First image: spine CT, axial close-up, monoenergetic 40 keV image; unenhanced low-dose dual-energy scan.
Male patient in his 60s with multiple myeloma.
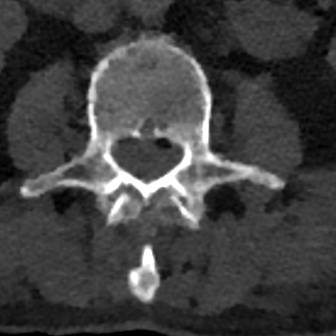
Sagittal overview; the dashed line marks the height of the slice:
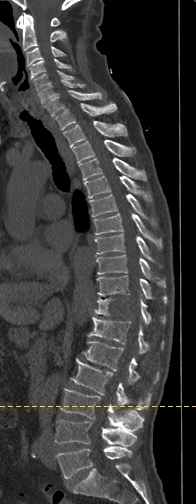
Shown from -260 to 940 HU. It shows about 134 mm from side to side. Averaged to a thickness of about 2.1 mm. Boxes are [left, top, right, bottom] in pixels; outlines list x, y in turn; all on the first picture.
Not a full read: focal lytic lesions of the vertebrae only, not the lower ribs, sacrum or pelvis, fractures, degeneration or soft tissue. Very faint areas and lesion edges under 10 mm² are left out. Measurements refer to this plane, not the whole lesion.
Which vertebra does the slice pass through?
Levels in the slice: L2 and L3.
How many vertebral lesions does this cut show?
One lytic lesion.
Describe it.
- 0.8 x 0.5 cm lytic lesion, at [65, 165, 85, 176].